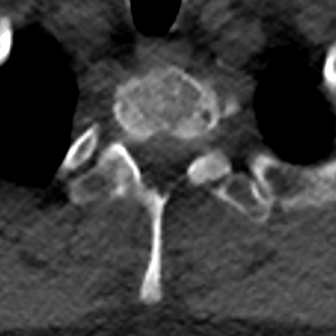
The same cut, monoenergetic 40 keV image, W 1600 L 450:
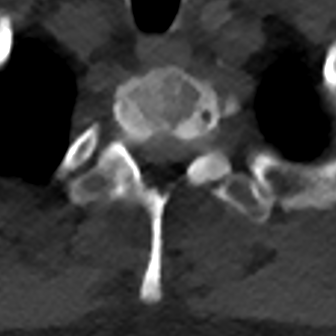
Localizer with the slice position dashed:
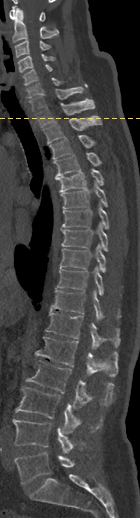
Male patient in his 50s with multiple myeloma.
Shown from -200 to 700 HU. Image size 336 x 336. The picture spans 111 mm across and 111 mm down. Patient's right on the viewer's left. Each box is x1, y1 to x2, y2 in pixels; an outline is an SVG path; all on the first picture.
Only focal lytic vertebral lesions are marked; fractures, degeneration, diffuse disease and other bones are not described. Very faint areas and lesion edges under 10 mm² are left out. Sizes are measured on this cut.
First image: axial CT slice, enlarged on the vertebra, standard (polyenergetic) image; low-dose, no contrast.
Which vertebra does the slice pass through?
The slice cuts parts of T1 and T2.
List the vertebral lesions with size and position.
No focal lytic lesion is marked on this image.